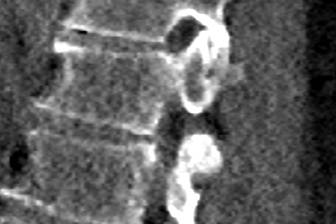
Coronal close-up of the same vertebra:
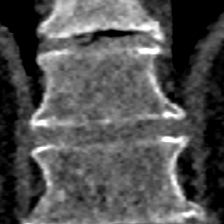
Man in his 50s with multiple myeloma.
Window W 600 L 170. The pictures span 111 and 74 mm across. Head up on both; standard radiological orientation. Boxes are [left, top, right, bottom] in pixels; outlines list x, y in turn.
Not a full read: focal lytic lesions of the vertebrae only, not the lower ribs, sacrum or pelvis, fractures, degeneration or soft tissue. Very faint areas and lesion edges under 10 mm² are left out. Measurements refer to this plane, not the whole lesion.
Two enlarged CT reformats of a vertebra, sagittal then coronal, conventional reconstruction; unenhanced low-dose dual-energy scan.
Thoracic and lumbar spine.
The pictures are centered on T12. Also in view: T11 and L1.
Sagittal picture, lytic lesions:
No lytic lesion was outlined on this cut.
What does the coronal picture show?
No lytic lesion is recorded on this cut.